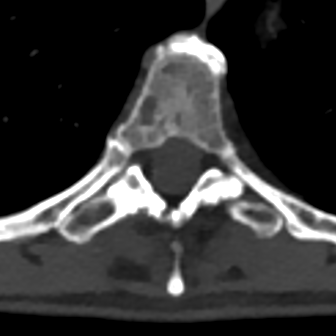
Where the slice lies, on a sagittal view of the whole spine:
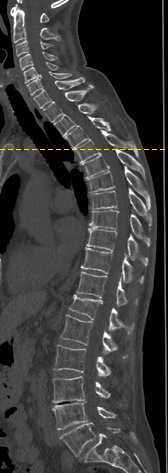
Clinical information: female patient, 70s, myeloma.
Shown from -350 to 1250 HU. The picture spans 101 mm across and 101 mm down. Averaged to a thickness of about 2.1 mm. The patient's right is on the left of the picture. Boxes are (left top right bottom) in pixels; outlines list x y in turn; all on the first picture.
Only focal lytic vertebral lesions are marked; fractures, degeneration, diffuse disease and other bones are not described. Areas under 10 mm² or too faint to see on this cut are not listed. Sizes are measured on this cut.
Top picture: spine CT, axial close-up, virtual monoenergetic reconstruction at 40 keV; low-dose, no contrast.
Levels in the slice: T4 and T5.
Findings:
[{"label": "focal osteolytic lesion", "size": "0.9 x 0.5 cm", "location": "in 2 parts (size of the first), outline (149 96 155 99 153 118 151 122 141 122 140 107) and (162 63 179 73)"}]